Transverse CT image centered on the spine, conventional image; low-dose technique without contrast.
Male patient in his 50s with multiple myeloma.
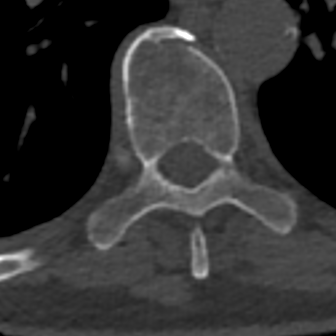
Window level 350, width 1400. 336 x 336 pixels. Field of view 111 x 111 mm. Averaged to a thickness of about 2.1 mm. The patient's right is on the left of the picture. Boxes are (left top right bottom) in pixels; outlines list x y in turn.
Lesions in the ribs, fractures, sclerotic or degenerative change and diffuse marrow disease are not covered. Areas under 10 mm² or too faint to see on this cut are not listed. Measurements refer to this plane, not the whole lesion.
Region: thoracic spine.
Findings:
- Focal lytic lesion, 24 by 18 mm, outline (167 38 179 38 186 42 183 62 194 69 194 76 184 91 179 90 177 80 169 80 137 93 131 87 131 63 136 50 145 41 159 43).